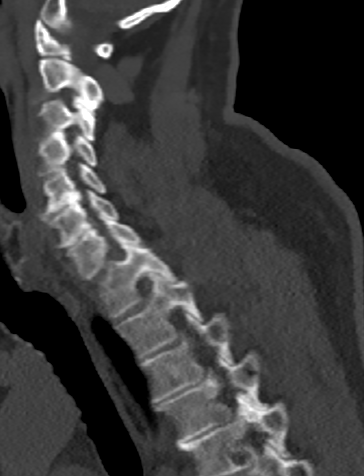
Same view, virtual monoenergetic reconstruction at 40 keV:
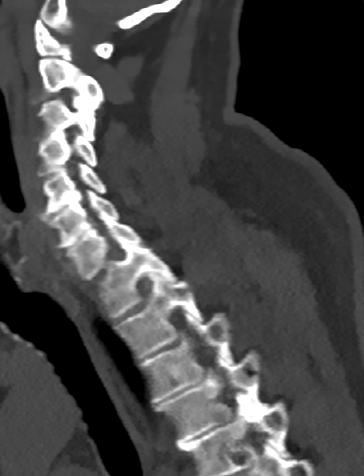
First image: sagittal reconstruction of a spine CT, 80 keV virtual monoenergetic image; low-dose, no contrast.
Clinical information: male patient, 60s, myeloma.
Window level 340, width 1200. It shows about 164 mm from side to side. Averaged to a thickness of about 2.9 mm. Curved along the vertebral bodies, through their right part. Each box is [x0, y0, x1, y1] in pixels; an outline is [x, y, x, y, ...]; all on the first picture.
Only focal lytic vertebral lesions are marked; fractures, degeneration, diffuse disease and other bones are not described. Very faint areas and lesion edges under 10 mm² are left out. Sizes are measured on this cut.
The image shows C1 to T6.
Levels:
C1: [34, 21, 114, 59]; C2: [39, 58, 103, 111]; C3: [39, 99, 94, 139]; C4: [39, 137, 96, 174]; C5: [41, 165, 105, 219]; C6: [48, 191, 118, 247]; C7: [67, 221, 140, 280]; T1: [100, 245, 175, 317]; T2: [117, 273, 201, 356]; T3: [141, 315, 233, 401]; T4: [156, 353, 265, 443]; T5: [180, 395, 287, 475]; T6: [265, 445, 313, 475]
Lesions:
0.9 x 0.5 cm lytic lesion, at [228, 452, 246, 463].